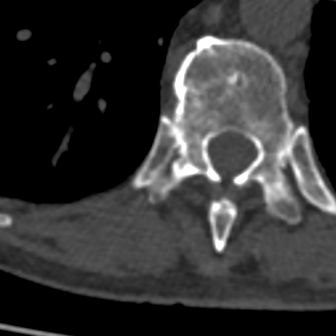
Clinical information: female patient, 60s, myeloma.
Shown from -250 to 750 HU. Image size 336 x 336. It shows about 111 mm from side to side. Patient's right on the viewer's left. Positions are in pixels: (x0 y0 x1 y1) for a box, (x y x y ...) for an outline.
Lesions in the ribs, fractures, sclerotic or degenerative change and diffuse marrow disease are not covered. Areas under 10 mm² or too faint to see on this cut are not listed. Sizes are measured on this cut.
Transverse CT image centered on the spine, standard (polyenergetic) image; non-contrast, dual-layer spectral CT.
The slice lies in the thoracic spine.
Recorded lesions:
10 x 7 mm lytic lesion, at (187 60 215 80).
In all, one lytic lesion on this image.